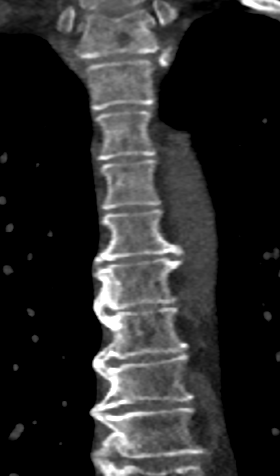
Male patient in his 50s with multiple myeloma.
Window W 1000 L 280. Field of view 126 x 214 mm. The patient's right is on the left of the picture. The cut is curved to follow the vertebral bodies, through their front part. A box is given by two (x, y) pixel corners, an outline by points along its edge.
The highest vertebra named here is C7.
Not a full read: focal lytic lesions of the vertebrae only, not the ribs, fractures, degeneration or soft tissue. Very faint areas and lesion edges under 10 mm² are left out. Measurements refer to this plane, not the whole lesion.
Coronal CT reformat of the spine, conventional reconstruction; low-dose, no contrast.
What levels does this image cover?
Vertebrae in view: C7 to T10.
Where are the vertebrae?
C7: (79, 0)-(143, 8); T1: (76, 9)-(158, 58); T2: (85, 61)-(154, 109); T3: (96, 110)-(154, 159); T4: (101, 161)-(160, 207); T5: (96, 209)-(180, 261); T6: (94, 258)-(180, 308); T7: (96, 308)-(186, 358); T8: (93, 356)-(191, 410); T9: (94, 408)-(201, 457); T10: (94, 459)-(201, 475)
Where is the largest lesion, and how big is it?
16 x 7 mm osteolytic lesion, at (142, 415)-(178, 429); about 30 HU inside.
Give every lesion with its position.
7 x 6 mm osteolytic lesion, at (116, 33)-(130, 47).
5 x 4 mm osteolytic lesion, at (120, 138)-(128, 148).
7 x 4 mm osteolytic lesion, at (124, 236)-(135, 250).
5 x 3 mm osteolytic lesion, at (142, 272)-(149, 282).
12 x 6 mm osteolytic lesion, at (140, 320)-(154, 345); about 30 HU inside.
4 x 3 mm osteolytic lesion, at (154, 312)-(162, 319).
10 x 6 mm osteolytic lesion, at (155, 376)-(171, 395).
16 x 7 mm osteolytic lesion, at (142, 415)-(178, 429); about 30 HU inside.
11 x 4 mm osteolytic lesion, at (161, 441)-(184, 450).